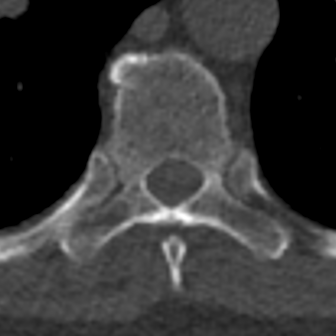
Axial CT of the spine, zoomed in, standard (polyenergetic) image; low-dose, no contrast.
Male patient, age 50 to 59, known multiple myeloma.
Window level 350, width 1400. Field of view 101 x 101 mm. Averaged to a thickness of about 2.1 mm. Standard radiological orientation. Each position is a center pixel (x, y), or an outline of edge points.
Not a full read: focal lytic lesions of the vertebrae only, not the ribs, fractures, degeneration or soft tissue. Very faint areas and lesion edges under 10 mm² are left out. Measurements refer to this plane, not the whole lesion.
Thoracic spine.
Levels in the slice: T7 and T8.
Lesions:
No lytic lesion was outlined on this cut.